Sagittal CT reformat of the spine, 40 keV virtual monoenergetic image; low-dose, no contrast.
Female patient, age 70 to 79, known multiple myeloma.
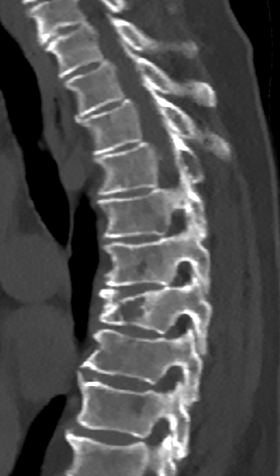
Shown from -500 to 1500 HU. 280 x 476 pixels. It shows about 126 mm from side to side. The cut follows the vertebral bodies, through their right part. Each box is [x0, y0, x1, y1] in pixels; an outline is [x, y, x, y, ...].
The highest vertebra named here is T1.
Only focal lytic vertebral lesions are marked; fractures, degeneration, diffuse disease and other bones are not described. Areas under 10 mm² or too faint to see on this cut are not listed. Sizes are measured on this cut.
Levels shown: T1 to T11.
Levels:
T1: [28, 0, 126, 43]; T2: [46, 19, 196, 77]; T3: [65, 52, 215, 116]; T4: [80, 87, 228, 157]; T5: [97, 132, 202, 194]; T6: [99, 174, 207, 238]; T7: [106, 223, 209, 290]; T8: [99, 276, 211, 351]; T9: [82, 329, 202, 403]; T10: [78, 379, 189, 458]; T11: [67, 433, 176, 475]
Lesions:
[{"label": "focal lytic lesion", "size": "12 by 4 mm", "location": "[182, 151, 196, 174]"},
{"label": "focal lytic lesion", "size": "6 by 5 mm", "location": "[140, 199, 150, 211]"},
{"label": "focal lytic lesion", "size": "6 by 4 mm", "location": "[154, 218, 163, 231]"},
{"label": "focal lytic lesion", "size": "7 by 5 mm", "location": "[136, 260, 146, 274]"},
{"label": "focal lytic lesion", "size": "15 by 9 mm", "location": "outline [137, 298, 144, 299, 137, 307, 142, 311, 141, 316, 134, 315, 127, 320, 122, 315, 115, 313, 119, 307, 118, 303, 126, 305, 128, 302, 134, 301]"},
{"label": "focal lytic lesion", "size": "8 by 5 mm", "location": "[131, 397, 144, 413]"}]